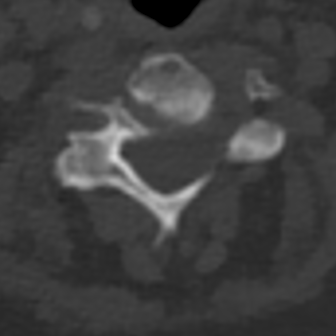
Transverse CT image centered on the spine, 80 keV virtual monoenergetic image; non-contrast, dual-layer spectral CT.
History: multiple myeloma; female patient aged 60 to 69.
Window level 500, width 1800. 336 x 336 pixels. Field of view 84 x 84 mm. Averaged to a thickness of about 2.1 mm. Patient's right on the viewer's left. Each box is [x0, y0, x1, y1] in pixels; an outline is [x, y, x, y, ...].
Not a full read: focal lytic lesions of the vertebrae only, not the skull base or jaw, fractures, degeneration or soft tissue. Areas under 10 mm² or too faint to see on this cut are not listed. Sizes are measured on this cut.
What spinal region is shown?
The slice lies in the cervical spine.
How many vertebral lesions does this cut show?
One focal lytic lesion.
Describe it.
Focal lytic lesion, 5 x 3 mm, at [160, 61, 179, 72].